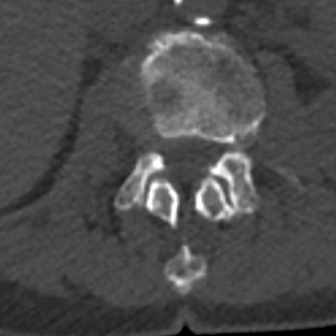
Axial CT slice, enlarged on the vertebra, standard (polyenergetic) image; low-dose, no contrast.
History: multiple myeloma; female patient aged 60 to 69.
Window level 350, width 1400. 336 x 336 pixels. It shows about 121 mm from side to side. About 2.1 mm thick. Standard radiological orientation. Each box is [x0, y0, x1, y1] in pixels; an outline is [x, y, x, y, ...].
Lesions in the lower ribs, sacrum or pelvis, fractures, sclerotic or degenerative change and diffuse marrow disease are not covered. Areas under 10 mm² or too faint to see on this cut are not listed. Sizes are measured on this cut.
Region: lumbar spine.
The vertebra's cross-section is at [114, 32, 294, 212].
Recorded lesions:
Focal lytic lesion, 8 x 6 mm, at [217, 59, 235, 79].
Total: one focal lytic lesion.